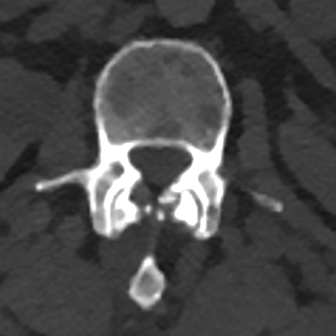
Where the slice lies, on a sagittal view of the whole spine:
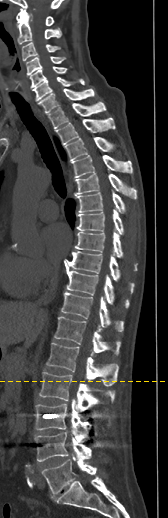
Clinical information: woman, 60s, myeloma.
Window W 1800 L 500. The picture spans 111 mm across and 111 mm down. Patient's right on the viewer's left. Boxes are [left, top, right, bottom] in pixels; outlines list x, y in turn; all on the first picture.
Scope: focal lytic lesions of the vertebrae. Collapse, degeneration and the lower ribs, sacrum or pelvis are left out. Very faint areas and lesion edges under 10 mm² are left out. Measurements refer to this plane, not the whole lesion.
First image: spine CT, axial close-up, 40 keV virtual monoenergetic image; low-dose technique without contrast.
Levels in the slice: L1 and L2.
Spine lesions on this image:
- Focal lytic lesion, 7 x 5 mm, seen as 2 separate areas, of which the first was measured, [181, 61, 201, 79] and [164, 53, 180, 63].